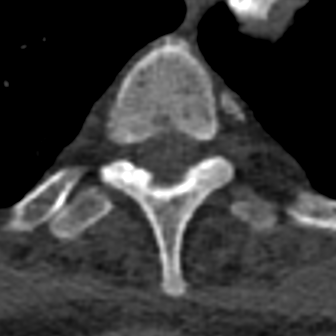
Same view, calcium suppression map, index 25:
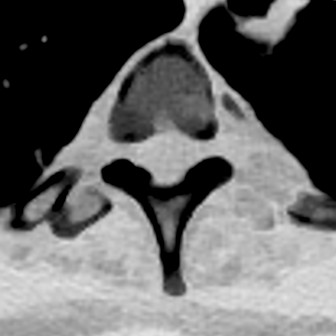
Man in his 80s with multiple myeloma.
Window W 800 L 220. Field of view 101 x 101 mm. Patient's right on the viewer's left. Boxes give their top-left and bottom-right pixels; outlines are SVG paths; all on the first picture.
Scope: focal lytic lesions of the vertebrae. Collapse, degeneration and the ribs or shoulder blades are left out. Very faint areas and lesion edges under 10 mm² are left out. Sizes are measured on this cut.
First image: axial CT of the spine, zoomed in, standard (polyenergetic) image; non-contrast, dual-layer spectral CT.
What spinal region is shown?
The slice lies in the thoracic spine.
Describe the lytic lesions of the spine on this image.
No focal lytic lesion is marked on this image.